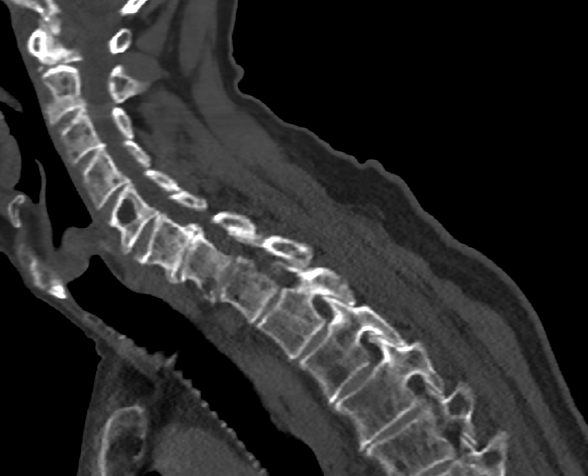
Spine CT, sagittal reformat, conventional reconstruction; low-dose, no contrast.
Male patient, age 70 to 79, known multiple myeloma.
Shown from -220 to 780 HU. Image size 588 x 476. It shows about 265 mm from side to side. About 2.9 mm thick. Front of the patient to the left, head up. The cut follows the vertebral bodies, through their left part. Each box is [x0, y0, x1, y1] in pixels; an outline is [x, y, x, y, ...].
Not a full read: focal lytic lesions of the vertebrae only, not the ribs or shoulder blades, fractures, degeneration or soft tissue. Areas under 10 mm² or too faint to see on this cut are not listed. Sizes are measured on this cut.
The image shows C1 to T6.
Vertebrae:
C1: [28, 24, 131, 63]; C2: [43, 65, 144, 123]; C3: [61, 107, 133, 163]; C4: [82, 141, 150, 206]; C5: [109, 170, 180, 252]; C6: [139, 191, 207, 282]; C7: [179, 213, 256, 300]; T1: [221, 237, 311, 322]; T2: [258, 267, 354, 359]; T3: [299, 297, 404, 402]; T4: [334, 335, 442, 446]; T5: [367, 386, 476, 475]; T6: [438, 434, 506, 475]
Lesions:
[{"label": "lytic lesion", "size": "6 x 4 mm", "location": "[89, 167, 101, 176]"},
{"label": "lytic lesion", "size": "11 x 8 mm", "location": "[117, 199, 133, 223]"},
{"label": "lytic lesion", "size": "4 x 3 mm", "location": "[156, 237, 164, 244]"},
{"label": "lytic lesion", "size": "8 x 6 mm", "location": "[202, 276, 215, 293]"},
{"label": "lytic lesion", "size": "10 x 4 mm", "location": "[230, 291, 248, 305]"},
{"label": "lytic lesion", "size": "18 x 12 mm", "location": "[317, 350, 348, 386]"},
{"label": "lytic lesion", "size": "11 x 10 mm", "location": "[345, 393, 368, 415]"},
{"label": "lytic lesion", "size": "12 x 9 mm", "location": "in 2 parts (size of the first), [393, 436, 415, 456] and [394, 458, 405, 471]"},
{"label": "lytic lesion", "size": "partly shown", "location": "[452, 467, 459, 475]"}]